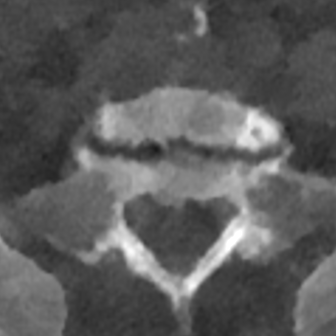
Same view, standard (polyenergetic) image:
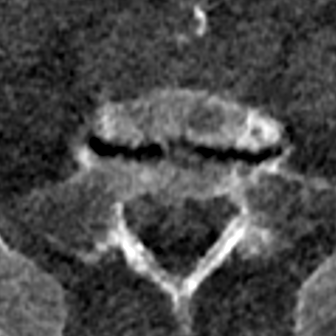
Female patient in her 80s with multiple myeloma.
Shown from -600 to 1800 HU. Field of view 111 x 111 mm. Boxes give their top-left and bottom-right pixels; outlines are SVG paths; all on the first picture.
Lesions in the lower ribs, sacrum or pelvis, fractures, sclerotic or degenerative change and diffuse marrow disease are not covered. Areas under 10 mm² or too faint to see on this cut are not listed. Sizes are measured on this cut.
First image: axial CT of the spine, zoomed in, virtual monoenergetic reconstruction at 40 keV; non-contrast, dual-layer spectral CT.
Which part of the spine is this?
The slice lies in the lumbar spine.
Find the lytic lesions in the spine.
No lytic lesion was outlined on this cut.